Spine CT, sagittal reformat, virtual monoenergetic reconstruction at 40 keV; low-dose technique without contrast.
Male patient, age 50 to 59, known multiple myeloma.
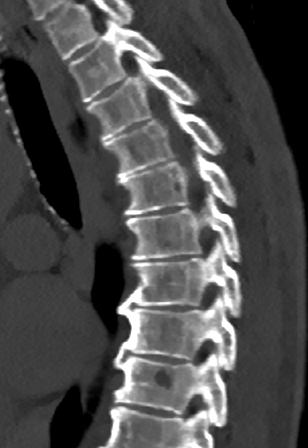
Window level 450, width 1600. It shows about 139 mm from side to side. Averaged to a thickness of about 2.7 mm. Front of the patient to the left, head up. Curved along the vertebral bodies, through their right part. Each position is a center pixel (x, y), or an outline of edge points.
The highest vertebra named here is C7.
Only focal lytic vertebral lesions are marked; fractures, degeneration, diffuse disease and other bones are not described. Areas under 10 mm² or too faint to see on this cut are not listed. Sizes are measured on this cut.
The image shows C7 to T10.
Lesions:
5 mm focal osteolytic lesion, at center (91, 60). Focal osteolytic lesion, 8 mm, at center (133, 149). 10 mm focal osteolytic lesion, at center (163, 378).
Summary: three focal osteolytic lesions. Largest: 10 mm.